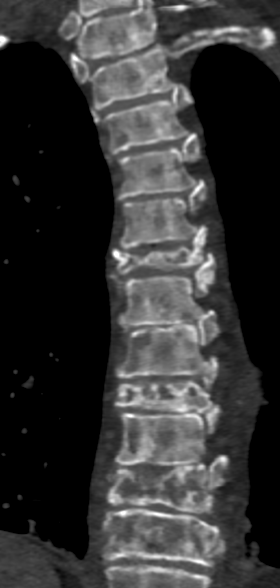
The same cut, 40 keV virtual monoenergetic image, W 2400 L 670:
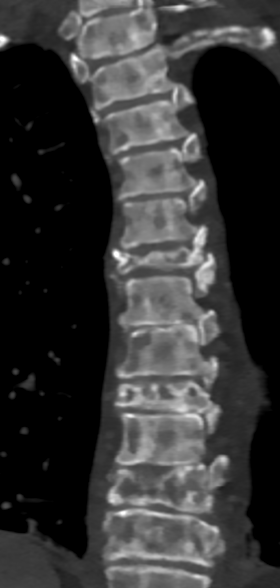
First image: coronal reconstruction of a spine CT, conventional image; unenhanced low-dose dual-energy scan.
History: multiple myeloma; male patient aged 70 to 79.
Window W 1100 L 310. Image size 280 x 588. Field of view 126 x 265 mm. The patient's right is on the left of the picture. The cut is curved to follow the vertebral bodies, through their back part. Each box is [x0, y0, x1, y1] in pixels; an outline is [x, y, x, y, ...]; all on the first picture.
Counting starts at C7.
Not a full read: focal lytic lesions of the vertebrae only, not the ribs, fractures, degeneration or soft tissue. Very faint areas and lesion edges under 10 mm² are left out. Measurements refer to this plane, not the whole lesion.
Vertebrae in view: C7 to L1.
Recorded lesions:
- 0.4 x 0.4 cm osteolytic lesion, at [136, 15, 144, 23].
- 0.6 x 0.4 cm osteolytic lesion, at [117, 134, 127, 145].
- 1.0 x 0.6 cm osteolytic lesion, at [131, 333, 151, 348].
- 1.4 x 0.5 cm osteolytic lesion, at [128, 421, 138, 452].
- 1.1 x 0.8 cm osteolytic lesion, at [119, 479, 142, 496].
- 0.7 x 0.5 cm osteolytic lesion, at [186, 478, 200, 490].
- 0.9 x 0.6 cm osteolytic lesion, at [117, 522, 133, 540].
- 0.7 x 0.4 cm osteolytic lesion, at [193, 536, 202, 550].